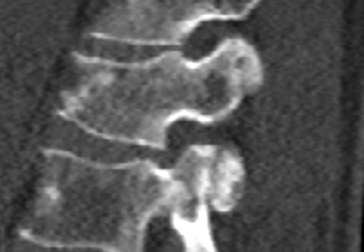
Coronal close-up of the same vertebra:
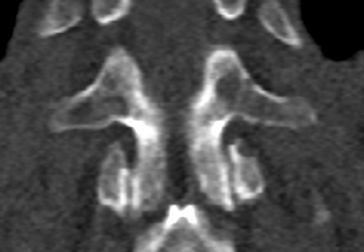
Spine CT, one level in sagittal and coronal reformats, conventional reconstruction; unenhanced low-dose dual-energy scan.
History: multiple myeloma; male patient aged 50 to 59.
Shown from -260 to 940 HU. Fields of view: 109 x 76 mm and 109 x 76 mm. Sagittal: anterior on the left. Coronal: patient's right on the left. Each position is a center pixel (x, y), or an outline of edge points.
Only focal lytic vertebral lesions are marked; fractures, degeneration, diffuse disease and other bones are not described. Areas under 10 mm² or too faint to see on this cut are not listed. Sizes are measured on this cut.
The pictures show the thoracic and lumbar spine.
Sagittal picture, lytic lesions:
Focal lytic lesion, 0.8 x 0.6 cm, outline (212, 73) (218, 79) (225, 80) (225, 95) (221, 98) (212, 96) (205, 85) (206, 78).
Focal lytic lesion, 2.6 x 1.8 cm, outline (86, 175) (91, 175) (93, 183) (101, 189) (120, 175) (120, 221) (110, 240) (64, 240) (59, 233) (65, 200) (63, 188).
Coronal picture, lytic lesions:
- Focal lytic lesion, 0.8 x 0.7 cm, outline (229, 73) (236, 76) (241, 91) (231, 96) (221, 96) (216, 86).
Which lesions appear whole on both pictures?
The lesion at center (214, 85) (sagittal) is the one at center (228, 84) (coronal): 6 mm front to back, 8 mm side to side, 8 mm tall.